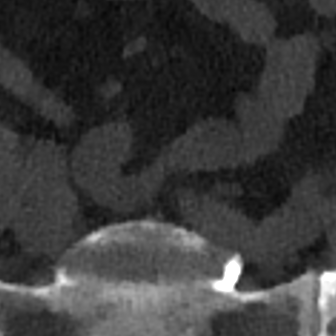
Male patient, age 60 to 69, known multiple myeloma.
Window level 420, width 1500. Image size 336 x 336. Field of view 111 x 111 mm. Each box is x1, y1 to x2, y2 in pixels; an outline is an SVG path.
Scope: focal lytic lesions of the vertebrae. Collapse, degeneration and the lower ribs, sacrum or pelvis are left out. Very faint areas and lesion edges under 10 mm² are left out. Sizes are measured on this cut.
Axial CT of the spine, zoomed in, 40 keV virtual monoenergetic image; unenhanced low-dose dual-energy scan.
Lumbar spine.
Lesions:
No lytic lesion was outlined on this cut.